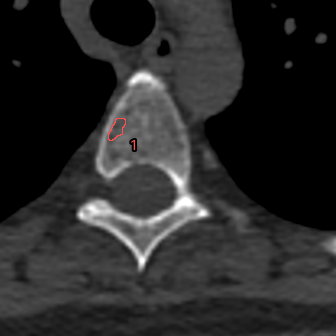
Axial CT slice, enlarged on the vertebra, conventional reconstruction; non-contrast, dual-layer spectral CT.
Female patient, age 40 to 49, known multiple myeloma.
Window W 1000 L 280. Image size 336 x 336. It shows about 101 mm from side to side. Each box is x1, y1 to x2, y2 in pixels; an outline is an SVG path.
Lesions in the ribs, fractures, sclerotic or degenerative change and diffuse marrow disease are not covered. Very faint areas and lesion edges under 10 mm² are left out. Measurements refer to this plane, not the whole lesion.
Thoracic spine.
Vertebra: x1=78 y1=73 x2=242 y2=264.
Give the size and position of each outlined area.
1. Focal lytic lesion, 7 x 3 mm, at x1=109 y1=119 x2=124 y2=139.